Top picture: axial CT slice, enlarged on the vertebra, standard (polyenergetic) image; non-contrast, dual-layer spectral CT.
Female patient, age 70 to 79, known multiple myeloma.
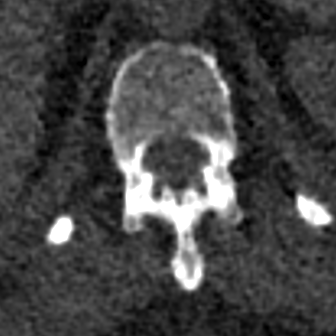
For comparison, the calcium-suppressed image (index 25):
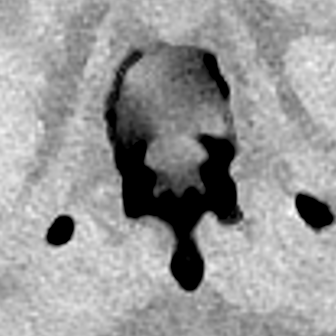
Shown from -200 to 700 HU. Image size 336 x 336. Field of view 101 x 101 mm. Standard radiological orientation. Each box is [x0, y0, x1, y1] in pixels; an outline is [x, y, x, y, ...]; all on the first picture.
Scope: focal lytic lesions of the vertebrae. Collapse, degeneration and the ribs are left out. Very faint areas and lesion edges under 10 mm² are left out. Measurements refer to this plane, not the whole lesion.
Region: thoracic spine.
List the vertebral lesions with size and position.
7 x 5 mm lytic lesion, at [207, 114, 226, 132].
In all, one lytic lesion on this image.